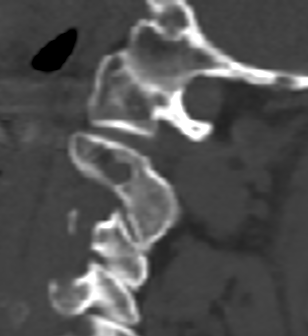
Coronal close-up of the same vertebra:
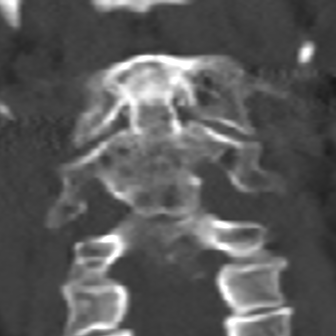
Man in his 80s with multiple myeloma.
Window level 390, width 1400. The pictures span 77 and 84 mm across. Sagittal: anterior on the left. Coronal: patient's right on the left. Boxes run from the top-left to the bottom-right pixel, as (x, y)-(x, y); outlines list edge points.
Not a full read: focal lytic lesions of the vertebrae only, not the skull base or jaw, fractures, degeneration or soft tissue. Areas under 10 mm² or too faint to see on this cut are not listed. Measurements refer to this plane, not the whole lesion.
Spine CT, one level in sagittal and coronal reformats, conventional reconstruction; unenhanced low-dose dual-energy scan.
Region: cervical spine.
The pictures are centered on C2. Also in view: C1, C3, C4 and C5.
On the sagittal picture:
7 mm lytic lesion, at (96, 149)-(114, 172).
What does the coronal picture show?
Lytic lesion, 5 mm, at (220, 149)-(235, 167).
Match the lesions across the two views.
The lesion at (96, 149)-(114, 172) (sagittal) is the one at (220, 149)-(235, 167) (coronal): 5 mm front to back, 4 mm side to side, 6 mm tall.